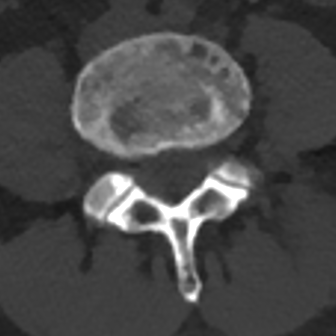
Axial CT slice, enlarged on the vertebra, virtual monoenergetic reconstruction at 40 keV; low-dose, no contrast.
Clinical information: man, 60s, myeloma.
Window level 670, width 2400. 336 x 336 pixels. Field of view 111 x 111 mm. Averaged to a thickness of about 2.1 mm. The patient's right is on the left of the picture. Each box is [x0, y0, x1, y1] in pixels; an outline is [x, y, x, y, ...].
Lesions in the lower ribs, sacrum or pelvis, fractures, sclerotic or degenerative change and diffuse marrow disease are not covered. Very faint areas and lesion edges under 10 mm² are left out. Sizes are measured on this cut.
Lumbar spine.
Levels in the slice: L4 and L5.
The vertebra's cross-section is at [72, 32, 251, 301].
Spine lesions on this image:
5 mm focal osteolytic lesion, at [190, 44, 204, 55].
Total: one focal osteolytic lesion.